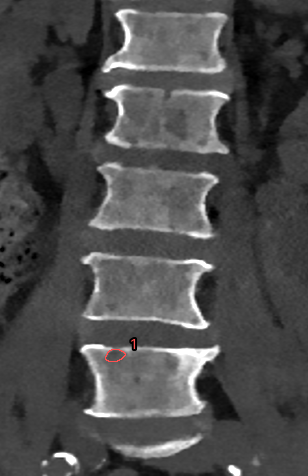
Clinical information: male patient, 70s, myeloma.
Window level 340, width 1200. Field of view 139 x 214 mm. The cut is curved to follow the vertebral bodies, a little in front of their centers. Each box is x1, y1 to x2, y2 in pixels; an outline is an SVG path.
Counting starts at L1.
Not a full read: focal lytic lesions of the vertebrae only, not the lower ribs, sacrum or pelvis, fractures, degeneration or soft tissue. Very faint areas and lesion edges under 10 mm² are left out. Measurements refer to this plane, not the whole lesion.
Coronal CT reformat of the spine, monoenergetic 40 keV image; low-dose, no contrast.
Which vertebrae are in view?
Vertebrae in view: L1 to L5.
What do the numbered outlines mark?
1. Focal osteolytic lesion, 8 x 5 mm, at x1=106 y1=350 x2=124 y2=360.